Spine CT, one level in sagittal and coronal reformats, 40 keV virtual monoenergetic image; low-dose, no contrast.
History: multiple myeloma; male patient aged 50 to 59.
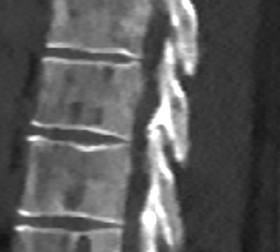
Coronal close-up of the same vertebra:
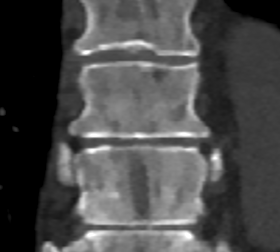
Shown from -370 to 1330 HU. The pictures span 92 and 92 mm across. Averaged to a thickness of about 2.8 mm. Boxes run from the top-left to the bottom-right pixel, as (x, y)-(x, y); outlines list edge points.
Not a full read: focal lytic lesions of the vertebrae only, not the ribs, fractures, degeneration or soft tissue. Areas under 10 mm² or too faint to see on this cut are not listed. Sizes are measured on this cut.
Region: thoracic spine.
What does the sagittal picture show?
7 x 4 mm osteolytic lesion, at (69, 102)-(82, 123).
6 x 3 mm osteolytic lesion, at (92, 108)-(102, 123).
10 x 7 mm osteolytic lesion, at (64, 186)-(84, 210).
Partly shown osteolytic lesion, at (75, 235)-(88, 251).
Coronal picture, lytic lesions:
- 6 x 4 mm osteolytic lesion, at (152, 69)-(168, 81).
- 5 x 3 mm osteolytic lesion, at (174, 106)-(182, 120).
- 18 x 6 mm osteolytic lesion, at (130, 165)-(149, 218).
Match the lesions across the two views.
Sagittal (92, 108)-(102, 123) matches coronal (174, 106)-(182, 120); AP 3 mm, transverse 3 mm, craniocaudal 5 mm.
Sagittal (64, 186)-(84, 210) matches coronal (130, 165)-(149, 218); AP 7 mm, transverse 6 mm, craniocaudal 18 mm.